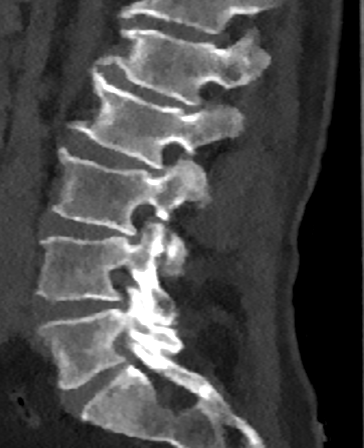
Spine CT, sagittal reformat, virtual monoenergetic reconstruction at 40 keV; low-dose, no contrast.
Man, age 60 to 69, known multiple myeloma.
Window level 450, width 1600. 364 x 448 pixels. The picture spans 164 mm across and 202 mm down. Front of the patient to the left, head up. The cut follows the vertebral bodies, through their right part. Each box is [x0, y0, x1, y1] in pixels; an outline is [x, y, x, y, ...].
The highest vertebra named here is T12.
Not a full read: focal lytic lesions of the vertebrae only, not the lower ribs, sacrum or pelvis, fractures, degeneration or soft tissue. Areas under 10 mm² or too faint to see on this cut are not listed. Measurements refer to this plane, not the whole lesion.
The image shows T12 to L5.
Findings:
No focal lytic lesion is marked on this image.